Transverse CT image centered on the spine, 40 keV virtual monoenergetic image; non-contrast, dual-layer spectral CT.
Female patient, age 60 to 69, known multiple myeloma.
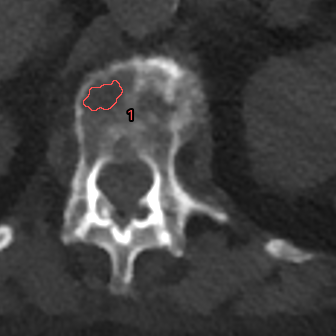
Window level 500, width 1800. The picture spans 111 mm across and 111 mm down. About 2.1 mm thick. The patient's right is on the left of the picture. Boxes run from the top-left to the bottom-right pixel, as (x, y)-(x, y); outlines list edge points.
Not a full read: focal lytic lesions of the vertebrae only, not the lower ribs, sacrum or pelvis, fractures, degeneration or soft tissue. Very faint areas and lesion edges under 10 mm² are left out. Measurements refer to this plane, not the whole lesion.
The slice lies in the thoracic and lumbar spine.
Levels in the slice: T12 and L1.
Vertebra: (61, 56)-(225, 255).
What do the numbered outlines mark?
1. Osteolytic lesion, 13 mm, at (84, 81)-(121, 109).